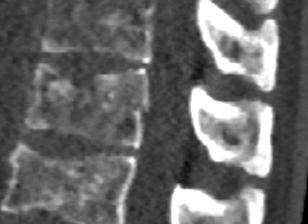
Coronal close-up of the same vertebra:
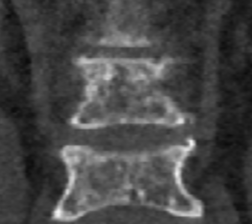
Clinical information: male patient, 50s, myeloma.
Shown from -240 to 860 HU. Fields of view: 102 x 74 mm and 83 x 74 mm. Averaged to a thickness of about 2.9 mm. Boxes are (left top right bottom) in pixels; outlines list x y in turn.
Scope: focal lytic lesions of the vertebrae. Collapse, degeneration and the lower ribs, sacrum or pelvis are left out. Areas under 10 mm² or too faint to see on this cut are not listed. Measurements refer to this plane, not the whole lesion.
Spine CT, one level in sagittal and coronal reformats, conventional reconstruction; low-dose technique without contrast.
Thoracic and lumbar spine.
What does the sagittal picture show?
Osteolytic lesion, partly visible, seen as 2 separate areas, outline (56 0 75 0 70 13 72 18 80 18 85 12 88 6 85 0 116 0 123 7 113 7 100 15 98 18 103 27 95 28 66 19) and (59 27 78 43). Osteolytic lesion, 0.8 x 0.5 cm, at (39 73 60 92). Osteolytic lesion, 0.7 x 0.4 cm, at (117 118 133 133).
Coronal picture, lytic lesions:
Osteolytic lesion, 0.4 x 0.3 cm, at (152 104 162 113). 0.5 x 0.3 cm osteolytic lesion, at (66 197 76 210). Osteolytic lesion, 0.8 x 0.5 cm, at (147 189 168 204).